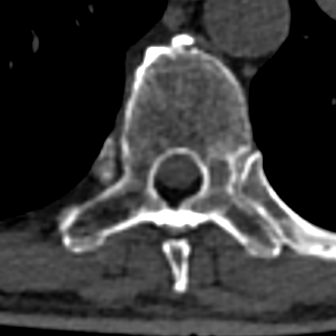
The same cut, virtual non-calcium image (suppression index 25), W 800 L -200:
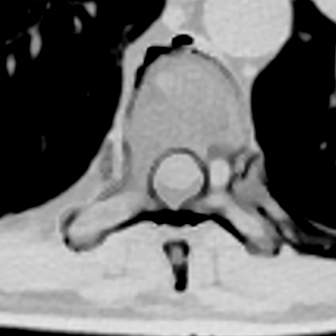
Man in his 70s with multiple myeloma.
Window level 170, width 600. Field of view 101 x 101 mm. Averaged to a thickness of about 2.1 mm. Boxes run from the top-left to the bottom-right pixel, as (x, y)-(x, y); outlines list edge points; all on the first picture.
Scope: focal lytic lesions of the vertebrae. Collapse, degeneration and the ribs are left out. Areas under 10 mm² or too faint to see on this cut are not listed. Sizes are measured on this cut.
First image: axial CT of the spine, zoomed in, standard (polyenergetic) image; unenhanced low-dose dual-energy scan.
Region: thoracic spine.
Vertebra: (60, 35)-(278, 257).
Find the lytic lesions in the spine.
| Label | Size on this cut | Position |
|---|---|---|
| focal osteolytic lesion | 6 x 4 mm | (157, 72)-(171, 90) |
| focal osteolytic lesion | 6 x 4 mm | (213, 164)-(225, 180) |